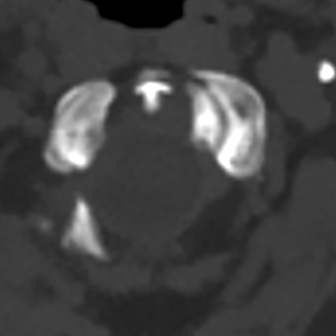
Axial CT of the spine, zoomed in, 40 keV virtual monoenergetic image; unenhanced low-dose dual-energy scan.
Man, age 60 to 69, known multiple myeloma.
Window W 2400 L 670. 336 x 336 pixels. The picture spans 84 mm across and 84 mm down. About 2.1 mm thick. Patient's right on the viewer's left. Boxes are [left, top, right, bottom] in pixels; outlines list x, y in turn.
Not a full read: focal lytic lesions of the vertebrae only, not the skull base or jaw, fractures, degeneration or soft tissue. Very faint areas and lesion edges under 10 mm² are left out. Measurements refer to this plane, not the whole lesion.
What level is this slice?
The slice passes through C1.
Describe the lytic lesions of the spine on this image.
No lytic lesion was outlined on this cut.